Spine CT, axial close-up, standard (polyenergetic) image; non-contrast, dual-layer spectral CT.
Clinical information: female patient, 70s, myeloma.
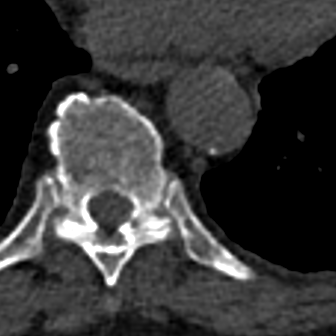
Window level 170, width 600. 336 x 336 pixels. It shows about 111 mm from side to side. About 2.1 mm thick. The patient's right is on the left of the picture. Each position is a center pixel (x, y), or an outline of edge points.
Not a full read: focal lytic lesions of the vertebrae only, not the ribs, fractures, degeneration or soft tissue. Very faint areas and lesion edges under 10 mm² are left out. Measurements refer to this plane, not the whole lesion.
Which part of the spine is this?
Thoracic spine.
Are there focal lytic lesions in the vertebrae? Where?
7 x 6 mm focal lytic lesion, at center (79, 171).